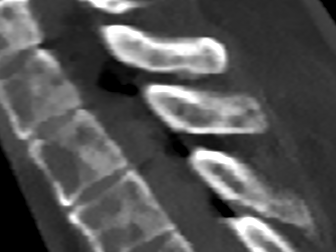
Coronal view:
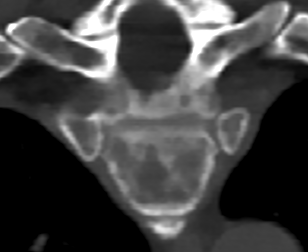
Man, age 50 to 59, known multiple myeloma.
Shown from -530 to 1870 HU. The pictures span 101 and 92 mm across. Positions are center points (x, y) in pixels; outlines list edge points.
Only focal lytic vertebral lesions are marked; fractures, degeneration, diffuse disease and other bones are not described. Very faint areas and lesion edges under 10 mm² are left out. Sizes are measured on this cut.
Two enlarged CT reformats of a vertebra, sagittal then coronal, 40 keV virtual monoenergetic image; non-contrast, dual-layer spectral CT.
The pictures show the cervical and thoracic spine.
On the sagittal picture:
[{"label": "osteolytic lesion", "size": "13 x 6 mm", "location": "outline (16, 81) (20, 82) (21, 87) (27, 92) (27, 112) (31, 120) (26, 124) (19, 123) (22, 117) (13, 108) (12, 96) (7, 88)"},
{"label": "osteolytic lesion", "size": "20 x 16 mm", "location": "outline (79, 126) (95, 134) (94, 137) (102, 141) (106, 148) (83, 144) (76, 146) (74, 154) (78, 161) (78, 185) (74, 190) (67, 190) (51, 170) (43, 147) (48, 140) (54, 139) (60, 140) (61, 147) (73, 147) (70, 141) (76, 137) (76, 129)"},
{"label": "osteolytic lesion", "size": "12 x 6 mm", "location": "in 3 parts (size of the first), outline (102, 200) (118, 201) (121, 204) (120, 210) (101, 213) (97, 225) (92, 228) (83, 216) (86, 212) (99, 207), outline (112, 228) (120, 229) (117, 232) (122, 242) (118, 245) (119, 251) (104, 251) (101, 236) and center (134, 233)"}]
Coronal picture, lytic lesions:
[{"label": "osteolytic lesion", "size": "23 x 17 mm", "location": "in 2 parts (size of the first), outline (149, 146) (154, 147) (157, 161) (168, 172) (161, 182) (165, 191) (170, 190) (169, 186) (184, 186) (188, 182) (178, 173) (172, 172) (176, 168) (176, 153) (184, 149) (204, 150) (204, 156) (196, 166) (201, 171) (197, 187) (191, 190) (185, 186) (181, 199) (163, 202) (152, 200) (147, 191) (140, 190) (136, 172) (139, 164) (145, 160) (145, 152) and outline (117, 141) (124, 142) (129, 154) (134, 156) (131, 166) (118, 166) (110, 150) (101, 147) (102, 144)"}]